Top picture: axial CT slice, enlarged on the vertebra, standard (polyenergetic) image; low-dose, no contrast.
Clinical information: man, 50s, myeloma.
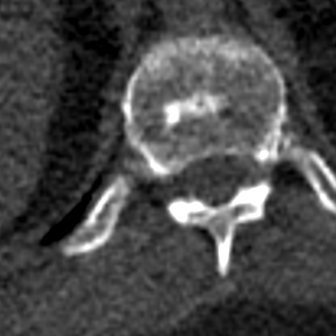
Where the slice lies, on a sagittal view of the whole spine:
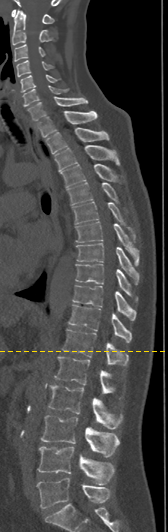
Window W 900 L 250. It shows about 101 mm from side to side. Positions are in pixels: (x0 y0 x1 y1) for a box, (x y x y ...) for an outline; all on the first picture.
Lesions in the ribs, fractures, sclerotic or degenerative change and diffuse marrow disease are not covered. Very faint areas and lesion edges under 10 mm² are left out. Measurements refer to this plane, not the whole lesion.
This is T12.
Spine lesions on this image:
No lytic lesion was outlined on this cut.